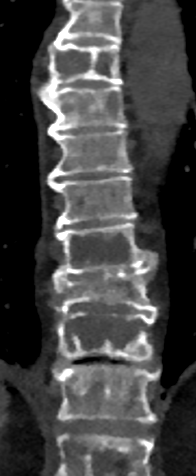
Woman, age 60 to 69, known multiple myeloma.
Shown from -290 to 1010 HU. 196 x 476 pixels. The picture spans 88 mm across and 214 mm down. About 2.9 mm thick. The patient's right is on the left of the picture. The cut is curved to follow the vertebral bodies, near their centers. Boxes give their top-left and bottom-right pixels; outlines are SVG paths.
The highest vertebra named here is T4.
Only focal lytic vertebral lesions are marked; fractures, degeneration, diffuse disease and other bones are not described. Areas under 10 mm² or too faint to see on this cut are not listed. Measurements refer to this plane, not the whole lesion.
Coronal CT reformat of the spine, virtual monoenergetic reconstruction at 40 keV; low-dose, no contrast.
The image shows T4 to L1.
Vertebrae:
T4: x1=56 y1=0 x2=122 y2=42; T5: x1=49 y1=43 x2=120 y2=84; T6: x1=41 y1=84 x2=125 y2=129; T7: x1=50 y1=129 x2=131 y2=177; T8: x1=50 y1=177 x2=136 y2=224; T9: x1=57 y1=224 x2=155 y2=272; T10: x1=54 y1=267 x2=155 y2=311; T11: x1=59 y1=310 x2=155 y2=359; T12: x1=54 y1=365 x2=157 y2=421; L1: x1=55 y1=435 x2=153 y2=475
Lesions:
[{"label": "lytic lesion", "size": "1.0 x 0.6 cm", "location": "x1=102 y1=7 x2=114 y2=27"},
{"label": "lytic lesion", "size": "2.6 x 1.2 cm", "location": "x1=56 y1=50 x2=112 y2=77"},
{"label": "lytic lesion", "size": "1.0 x 0.6 cm", "location": "x1=106 y1=93 x2=118 y2=114"},
{"label": "lytic lesion", "size": "0.5 x 0.3 cm", "location": "x1=76 y1=197 x2=84 y2=207"},
{"label": "lytic lesion", "size": "2.8 x 1.5 cm", "location": "outline M99 233H102L105 239H110L118 233L122 234L129 245L127 261L116 264L107 262L92 264L86 260L81 268L72 265L69 253L70 238L73 235L83 237Z"},
{"label": "lytic lesion", "size": "0.9 x 0.5 cm", "location": "x1=118 y1=282 x2=133 y2=297"},
{"label": "lytic lesion", "size": "3.8 x 1.7 cm", "location": "outline M88 314L111 315L126 321L140 319L146 324V329H139L131 342L123 348L114 347L107 338L99 348L86 350L80 339L73 335L71 339L75 349L70 351L65 341V320Z"},
{"label": "lytic lesion", "size": "0.8 x 0.5 cm", "location": "seen as 2 separate areas, of which the first was measured, x1=89 y1=382 x2=103 y2=397 and x1=65 y1=385 x2=77 y2=404"},
{"label": "lytic lesion", "size": "0.8 x 0.4 cm", "location": "x1=130 y1=380 x2=138 y2=396"},
{"label": "lytic lesion", "size": "partly visible", "location": "seen as 2 separate areas, x1=91 y1=449 x2=133 y2=475 and x1=63 y1=440 x2=87 y2=475"}]